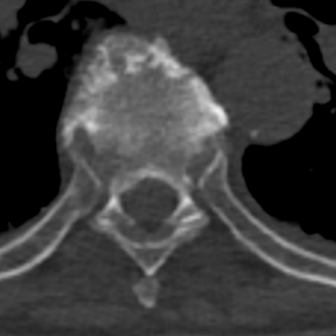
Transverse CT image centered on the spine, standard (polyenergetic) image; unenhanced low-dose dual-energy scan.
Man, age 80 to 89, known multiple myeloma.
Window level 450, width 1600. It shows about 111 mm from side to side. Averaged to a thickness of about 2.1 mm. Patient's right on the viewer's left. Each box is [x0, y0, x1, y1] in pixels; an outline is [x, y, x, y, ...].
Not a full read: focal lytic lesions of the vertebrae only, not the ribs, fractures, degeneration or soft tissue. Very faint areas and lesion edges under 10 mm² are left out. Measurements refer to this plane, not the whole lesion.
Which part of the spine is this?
The slice lies in the thoracic spine.
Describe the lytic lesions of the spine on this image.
No lytic lesion is recorded on this cut.